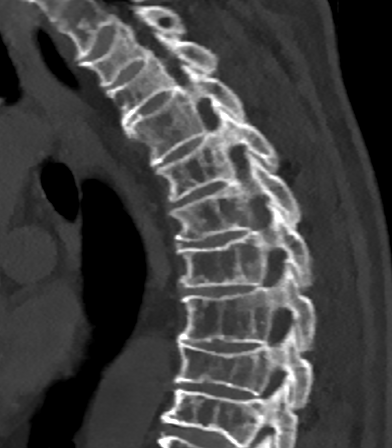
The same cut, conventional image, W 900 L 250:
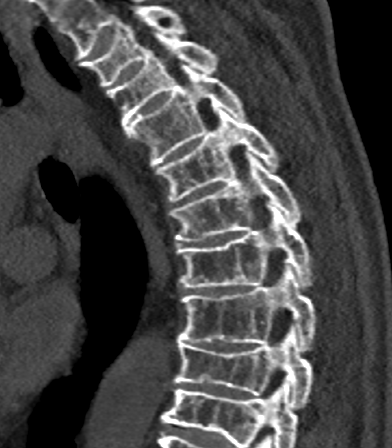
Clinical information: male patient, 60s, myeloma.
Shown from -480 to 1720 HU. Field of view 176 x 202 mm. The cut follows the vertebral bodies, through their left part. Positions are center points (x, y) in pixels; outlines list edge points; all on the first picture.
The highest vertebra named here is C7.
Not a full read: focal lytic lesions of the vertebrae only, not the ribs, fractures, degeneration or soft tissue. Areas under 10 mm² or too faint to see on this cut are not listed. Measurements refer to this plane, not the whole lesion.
First image: sagittal reconstruction of a spine CT, monoenergetic 40 keV image; non-contrast, dual-layer spectral CT.
Levels shown: C7 to T11.
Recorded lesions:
Focal lytic lesion, 11 by 5 mm, at center (77, 30). Focal lytic lesion, 7 by 4 mm, at center (89, 9). 5 by 4 mm focal lytic lesion, at center (107, 69). 5 by 4 mm focal lytic lesion, at center (164, 22). Focal lytic lesion, 11 by 8 mm, at center (130, 98). Focal lytic lesion, 12 by 8 mm, at center (161, 125). 11 by 6 mm focal lytic lesion, in 3 parts (size of the first), center (194, 170), center (182, 181) and center (209, 162). 12 by 7 mm focal lytic lesion, in 2 parts (size of the first), center (209, 216) and center (227, 207). 21 by 13 mm focal lytic lesion, in 2 parts (size of the first), center (214, 264) and center (248, 252). 27 by 17 mm focal lytic lesion, in 2 parts (size of the first), outline (199, 299) (203, 308) (210, 302) (220, 303) (217, 306) (218, 310) (226, 309) (228, 307) (227, 301) (233, 301) (235, 311) (249, 315) (247, 329) (238, 330) (234, 334) (225, 334) (222, 331) (222, 318) (218, 317) (216, 329) (208, 334) (196, 337) (192, 334) (196, 328) (196, 320) (202, 320) (205, 315) (203, 310) (198, 309) (197, 302) and center (260, 321). 13 by 11 mm focal lytic lesion, in 3 parts (size of the first), center (198, 361), center (224, 369) and center (242, 374). 17 by 11 mm focal lytic lesion, in 3 parts (size of the first), outline (220, 404) (226, 404) (228, 406) (225, 413) (229, 419) (233, 417) (235, 409) (239, 409) (243, 417) (249, 417) (253, 420) (246, 419) (235, 425) (233, 431) (228, 431) (222, 426) (218, 419) (220, 416), center (206, 412) and center (186, 412). Partly shown focal lytic lesion, at center (178, 444).
Total: 13 focal lytic lesions.